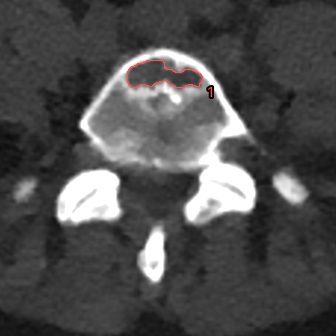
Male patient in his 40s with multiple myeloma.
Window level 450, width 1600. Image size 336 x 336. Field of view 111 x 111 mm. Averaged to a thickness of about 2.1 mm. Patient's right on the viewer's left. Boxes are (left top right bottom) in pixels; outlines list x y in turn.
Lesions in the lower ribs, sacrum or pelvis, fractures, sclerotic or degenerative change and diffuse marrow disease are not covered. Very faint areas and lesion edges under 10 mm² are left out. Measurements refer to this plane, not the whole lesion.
Transverse CT image centered on the spine, monoenergetic 40 keV image; non-contrast, dual-layer spectral CT.
Region: lumbar spine.
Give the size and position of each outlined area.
1. 2.4 x 0.8 cm focal osteolytic lesion, at (128 61 201 86).